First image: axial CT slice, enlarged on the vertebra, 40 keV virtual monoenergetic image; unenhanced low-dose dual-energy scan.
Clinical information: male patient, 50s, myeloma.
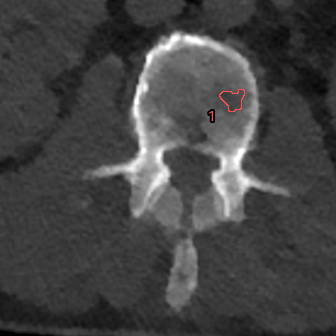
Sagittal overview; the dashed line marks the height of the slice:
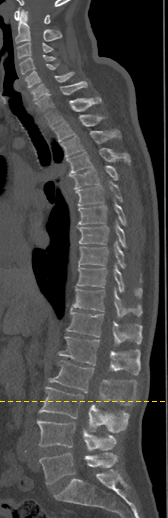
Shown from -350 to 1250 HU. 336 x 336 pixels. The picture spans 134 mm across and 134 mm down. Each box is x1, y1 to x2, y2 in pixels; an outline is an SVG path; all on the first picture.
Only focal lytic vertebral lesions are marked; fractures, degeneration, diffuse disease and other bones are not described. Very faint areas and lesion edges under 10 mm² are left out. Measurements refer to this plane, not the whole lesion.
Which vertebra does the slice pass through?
The slice cuts parts of L2 and L3.
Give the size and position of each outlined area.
1. 10 mm focal lytic lesion, at x1=220 y1=90 x2=243 y2=110.